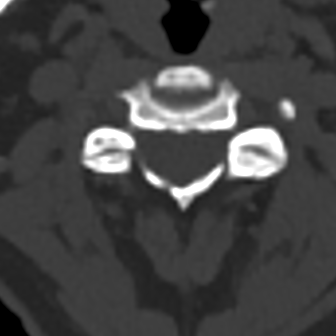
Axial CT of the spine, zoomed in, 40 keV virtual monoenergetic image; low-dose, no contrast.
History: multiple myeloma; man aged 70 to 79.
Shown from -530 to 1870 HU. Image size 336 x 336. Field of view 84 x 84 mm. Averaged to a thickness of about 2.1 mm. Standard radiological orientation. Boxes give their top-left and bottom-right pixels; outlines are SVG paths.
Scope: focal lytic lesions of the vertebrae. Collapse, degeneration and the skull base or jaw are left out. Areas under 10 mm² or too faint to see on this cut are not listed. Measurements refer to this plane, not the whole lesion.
Region: cervical spine.
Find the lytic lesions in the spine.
No lytic lesion was outlined on this cut.